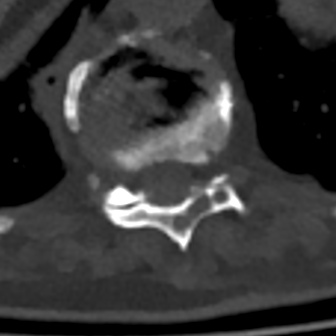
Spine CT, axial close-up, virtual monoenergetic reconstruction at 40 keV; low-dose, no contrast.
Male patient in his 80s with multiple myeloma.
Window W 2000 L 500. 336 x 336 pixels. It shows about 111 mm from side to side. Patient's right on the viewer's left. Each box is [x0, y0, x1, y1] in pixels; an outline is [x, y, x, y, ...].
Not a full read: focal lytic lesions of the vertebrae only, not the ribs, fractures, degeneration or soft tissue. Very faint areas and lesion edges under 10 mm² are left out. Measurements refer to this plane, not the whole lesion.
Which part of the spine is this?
Region: thoracic spine.
The vertebra's cross-section is at [111, 83, 243, 246].
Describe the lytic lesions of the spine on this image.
No focal lytic lesion is marked on this image.